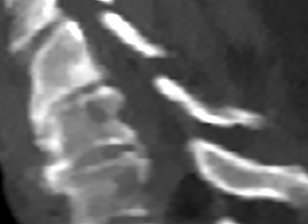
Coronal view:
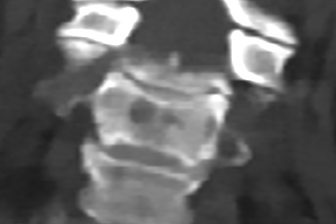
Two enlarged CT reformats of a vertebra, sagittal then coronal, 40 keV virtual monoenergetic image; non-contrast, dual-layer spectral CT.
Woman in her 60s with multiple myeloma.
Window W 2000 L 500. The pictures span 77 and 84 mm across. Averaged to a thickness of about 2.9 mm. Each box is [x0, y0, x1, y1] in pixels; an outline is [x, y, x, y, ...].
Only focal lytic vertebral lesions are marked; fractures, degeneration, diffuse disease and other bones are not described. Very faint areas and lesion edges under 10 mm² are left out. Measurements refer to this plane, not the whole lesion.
Region: cervical spine.
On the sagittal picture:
Focal osteolytic lesion, 7 mm, at [86, 99, 105, 124]. Focal osteolytic lesion, 8 mm, at [114, 166, 142, 194].
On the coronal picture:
Focal osteolytic lesion, 7 mm, at [131, 98, 155, 124].
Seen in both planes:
Sagittal [86, 99, 105, 124] matches coronal [131, 98, 155, 124]; AP 5 mm, transverse 6 mm, craniocaudal 7 mm.